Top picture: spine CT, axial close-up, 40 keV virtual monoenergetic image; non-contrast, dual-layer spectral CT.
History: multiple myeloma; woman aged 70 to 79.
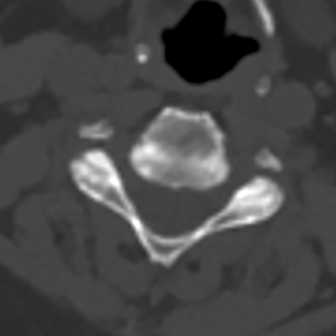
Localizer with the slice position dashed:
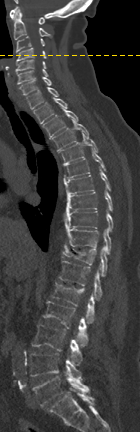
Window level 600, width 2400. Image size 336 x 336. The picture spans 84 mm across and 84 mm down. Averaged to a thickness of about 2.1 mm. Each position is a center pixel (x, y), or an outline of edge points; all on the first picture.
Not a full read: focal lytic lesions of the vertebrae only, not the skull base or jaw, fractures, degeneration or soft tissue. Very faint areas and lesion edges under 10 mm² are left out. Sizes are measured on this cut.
Levels in the slice: C4 and C5.
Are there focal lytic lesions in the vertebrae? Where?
No focal lytic lesion is marked on this image.